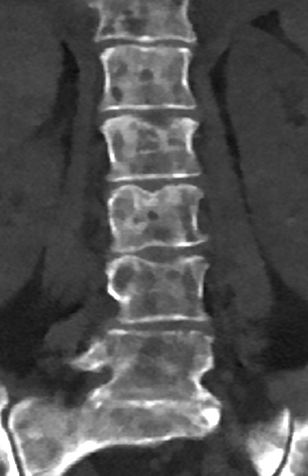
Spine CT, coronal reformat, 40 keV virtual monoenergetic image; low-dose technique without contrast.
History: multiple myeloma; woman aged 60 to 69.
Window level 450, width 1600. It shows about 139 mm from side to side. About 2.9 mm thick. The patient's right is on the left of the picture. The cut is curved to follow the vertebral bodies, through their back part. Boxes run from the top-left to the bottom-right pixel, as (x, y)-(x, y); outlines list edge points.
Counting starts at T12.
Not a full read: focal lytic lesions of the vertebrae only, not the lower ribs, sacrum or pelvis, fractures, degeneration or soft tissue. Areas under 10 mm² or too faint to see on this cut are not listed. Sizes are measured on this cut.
Vertebrae in view: T12 to L5.
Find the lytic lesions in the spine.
| Label | Size on this cut | Position |
|---|---|---|
| focal osteolytic lesion | 5 by 3 mm | (104, 26)-(113, 33) |
| focal osteolytic lesion | 9 by 6 mm | (124, 18)-(141, 32) |
| focal osteolytic lesion | 7 by 4 mm | (112, 87)-(122, 100) |
| focal osteolytic lesion | 5 by 3 mm | (119, 64)-(126, 72) |
| focal osteolytic lesion | 17 by 5 mm | seen as 3 separate areas, of which the first was measured, outline (185, 205) (187, 205) (187, 211) (191, 218) (191, 230) (194, 235) (194, 238) (191, 241) (186, 239) (187, 232) (182, 226) (182, 213) (179, 208) (180, 206), (151, 224)-(170, 239) and (149, 212)-(157, 218) |
| focal osteolytic lesion | 12 by 8 mm | (114, 266)-(133, 290) |
| focal osteolytic lesion | 10 by 6 mm | seen as 2 separate areas, of which the first was measured, (143, 293)-(158, 314) and (141, 270)-(156, 287) |
| focal osteolytic lesion | 15 by 9 mm | outline (187, 269) (190, 270) (190, 274) (196, 284) (195, 290) (186, 290) (180, 277) (167, 278) (166, 276) (169, 271) (183, 273) |
| focal osteolytic lesion | 11 by 9 mm | (140, 338)-(162, 357) |